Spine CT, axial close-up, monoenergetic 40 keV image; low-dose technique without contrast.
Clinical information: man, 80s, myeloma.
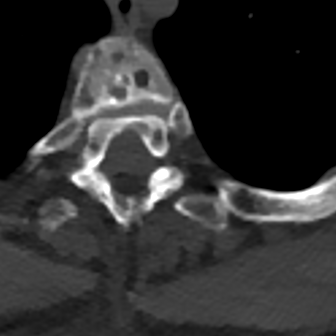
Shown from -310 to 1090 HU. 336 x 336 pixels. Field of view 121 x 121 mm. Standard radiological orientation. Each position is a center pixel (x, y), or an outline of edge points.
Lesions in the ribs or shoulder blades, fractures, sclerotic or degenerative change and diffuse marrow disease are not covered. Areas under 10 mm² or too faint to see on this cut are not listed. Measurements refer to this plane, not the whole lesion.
The slice lies in the thoracic spine.
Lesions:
- 9 by 5 mm lytic lesion, at center (86, 94).
- 5 by 3 mm lytic lesion, at center (118, 58).
- 7 by 4 mm lytic lesion, at center (141, 78).
- 5 by 4 mm lytic lesion, at center (141, 128).